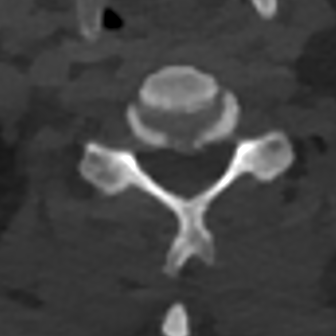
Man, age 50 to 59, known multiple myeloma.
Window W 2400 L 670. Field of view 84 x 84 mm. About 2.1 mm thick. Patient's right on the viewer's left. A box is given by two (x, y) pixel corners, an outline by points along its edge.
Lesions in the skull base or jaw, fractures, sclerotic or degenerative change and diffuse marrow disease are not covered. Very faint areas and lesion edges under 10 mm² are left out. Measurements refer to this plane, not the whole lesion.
Transverse CT image centered on the spine, 40 keV virtual monoenergetic image; non-contrast, dual-layer spectral CT.
Cervical spine.
The slice cuts parts of C4 and C5.
C5 lies at (81, 94)-(291, 276).
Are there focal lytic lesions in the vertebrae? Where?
No lytic lesion was outlined on this cut.